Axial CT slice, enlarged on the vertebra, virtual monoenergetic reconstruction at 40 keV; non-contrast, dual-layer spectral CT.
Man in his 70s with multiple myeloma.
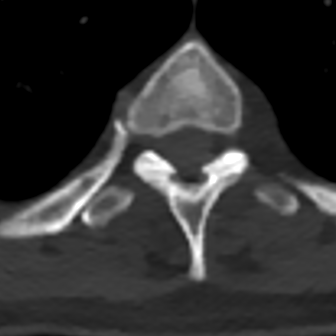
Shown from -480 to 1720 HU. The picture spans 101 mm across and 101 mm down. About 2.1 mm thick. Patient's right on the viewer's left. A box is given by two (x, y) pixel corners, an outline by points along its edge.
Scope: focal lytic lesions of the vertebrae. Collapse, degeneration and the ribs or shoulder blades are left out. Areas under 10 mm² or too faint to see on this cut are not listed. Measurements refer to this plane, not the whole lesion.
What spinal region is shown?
The slice lies in the thoracic spine.
Vertebra: (128, 43)-(247, 280).
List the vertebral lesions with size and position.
No lytic lesion is recorded on this cut.